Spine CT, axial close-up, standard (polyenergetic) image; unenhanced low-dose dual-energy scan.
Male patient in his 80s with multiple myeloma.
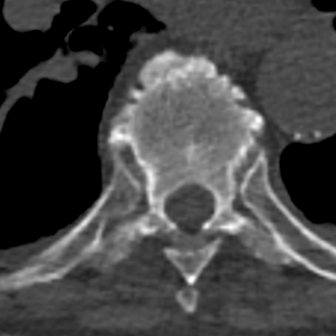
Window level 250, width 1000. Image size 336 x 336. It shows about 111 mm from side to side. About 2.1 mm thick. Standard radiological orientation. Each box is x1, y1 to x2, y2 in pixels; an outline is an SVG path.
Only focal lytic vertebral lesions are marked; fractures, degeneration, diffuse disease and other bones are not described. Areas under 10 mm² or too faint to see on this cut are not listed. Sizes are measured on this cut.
Region: thoracic spine.
Levels in the slice: T6, T7 and T8.
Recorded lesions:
No lytic lesion was outlined on this cut.